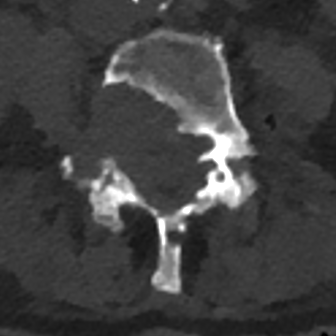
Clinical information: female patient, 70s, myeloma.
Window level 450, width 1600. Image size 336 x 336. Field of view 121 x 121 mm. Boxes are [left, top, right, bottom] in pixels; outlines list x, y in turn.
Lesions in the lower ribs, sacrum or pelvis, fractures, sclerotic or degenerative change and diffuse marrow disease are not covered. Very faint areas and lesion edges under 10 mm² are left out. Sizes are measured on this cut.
Axial CT slice, enlarged on the vertebra, virtual monoenergetic reconstruction at 40 keV; low-dose technique without contrast.
Lumbar spine.
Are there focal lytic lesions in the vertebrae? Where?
Focal lytic lesion, 26 x 10 mm, outline [120, 82, 125, 82, 132, 89, 143, 90, 155, 101, 172, 107, 180, 121, 171, 130, 160, 132, 152, 119, 144, 119, 136, 111, 122, 105, 116, 94, 116, 86].
Focal lytic lesion, 5 x 4 mm, at [135, 45, 145, 57].
Focal lytic lesion, 6 x 4 mm, at [169, 41, 185, 51].